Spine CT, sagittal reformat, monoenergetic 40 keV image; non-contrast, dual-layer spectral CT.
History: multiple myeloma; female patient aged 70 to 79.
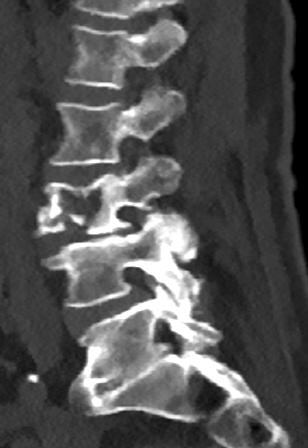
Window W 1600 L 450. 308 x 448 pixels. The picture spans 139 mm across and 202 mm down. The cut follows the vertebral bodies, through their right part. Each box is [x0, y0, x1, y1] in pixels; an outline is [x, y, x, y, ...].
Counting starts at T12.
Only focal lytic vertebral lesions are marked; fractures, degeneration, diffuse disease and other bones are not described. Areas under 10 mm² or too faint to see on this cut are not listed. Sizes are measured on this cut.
Levels shown: T12 to L5.
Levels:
T12: [75, 0, 183, 18]; L1: [65, 20, 185, 88]; L2: [50, 87, 183, 164]; L3: [39, 157, 196, 260]; L4: [44, 213, 200, 316]; L5: [78, 287, 220, 386]
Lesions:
15 x 11 mm lytic lesion, at [80, 123, 111, 150]. 11 x 4 mm lytic lesion, at [139, 115, 161, 129]. 19 x 10 mm lytic lesion, in 2 parts (size of the first), [60, 190, 100, 217] and [52, 215, 87, 231].
In all, three lytic lesions on this image. Largest: 19 x 10 mm.